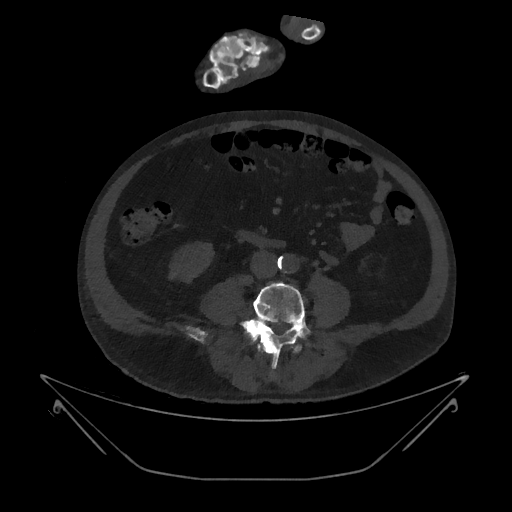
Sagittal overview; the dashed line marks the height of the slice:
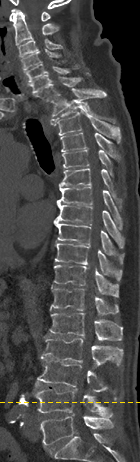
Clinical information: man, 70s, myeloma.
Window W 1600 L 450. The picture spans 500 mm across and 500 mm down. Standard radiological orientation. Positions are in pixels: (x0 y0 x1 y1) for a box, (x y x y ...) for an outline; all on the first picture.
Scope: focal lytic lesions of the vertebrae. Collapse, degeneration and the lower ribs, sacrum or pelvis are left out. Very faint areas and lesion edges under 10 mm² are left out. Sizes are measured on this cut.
Top picture: CT, axial slice, full field of view, virtual monoenergetic reconstruction at 40 keV; low-dose, no contrast.
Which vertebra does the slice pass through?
The slice cuts parts of L3 and L4.
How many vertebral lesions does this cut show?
No lytic lesion was outlined on this cut.